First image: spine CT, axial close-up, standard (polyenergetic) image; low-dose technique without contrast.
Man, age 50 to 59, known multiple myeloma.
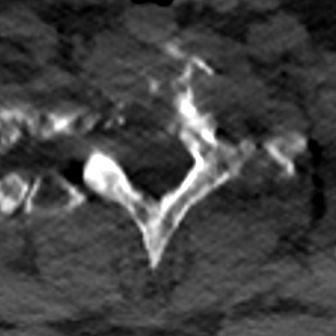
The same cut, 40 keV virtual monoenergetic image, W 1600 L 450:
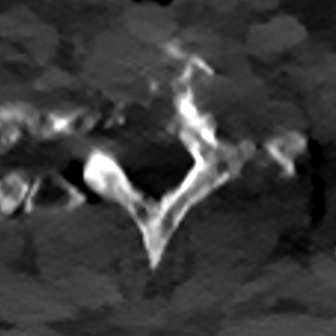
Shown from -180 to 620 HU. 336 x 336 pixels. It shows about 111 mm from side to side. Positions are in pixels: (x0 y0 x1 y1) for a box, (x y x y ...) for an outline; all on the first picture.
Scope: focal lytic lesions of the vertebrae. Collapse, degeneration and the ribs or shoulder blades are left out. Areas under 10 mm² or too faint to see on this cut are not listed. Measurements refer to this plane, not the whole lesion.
Cervical and thoracic spine.
Levels in the slice: C7, T1 and T2.
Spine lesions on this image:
| Label | Size on this cut | Position |
|---|---|---|
| focal osteolytic lesion | 68 x 45 mm | outline (116 30 186 61 169 82 177 112 166 129 178 139 162 162 138 168 94 145 86 153 82 189 54 174 50 184 65 191 65 200 38 204 37 144 67 137 80 116 83 128 90 128 93 115 67 104 52 107 41 124 34 93 74 83) |